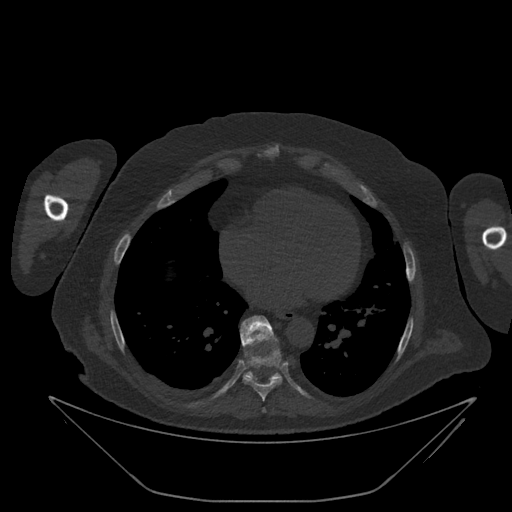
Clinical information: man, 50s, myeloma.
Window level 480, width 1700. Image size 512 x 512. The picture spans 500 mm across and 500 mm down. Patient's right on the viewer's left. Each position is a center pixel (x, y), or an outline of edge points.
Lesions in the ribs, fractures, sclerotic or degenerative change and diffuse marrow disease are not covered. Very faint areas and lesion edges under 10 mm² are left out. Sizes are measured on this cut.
Transverse CT image of the body, standard (polyenergetic) image; low-dose, no contrast.
Thoracic spine.
Findings:
No lytic lesion was outlined on this cut.